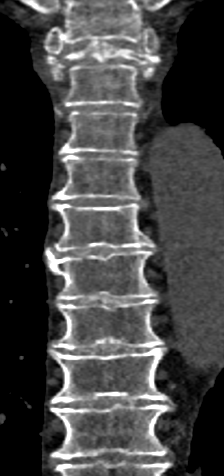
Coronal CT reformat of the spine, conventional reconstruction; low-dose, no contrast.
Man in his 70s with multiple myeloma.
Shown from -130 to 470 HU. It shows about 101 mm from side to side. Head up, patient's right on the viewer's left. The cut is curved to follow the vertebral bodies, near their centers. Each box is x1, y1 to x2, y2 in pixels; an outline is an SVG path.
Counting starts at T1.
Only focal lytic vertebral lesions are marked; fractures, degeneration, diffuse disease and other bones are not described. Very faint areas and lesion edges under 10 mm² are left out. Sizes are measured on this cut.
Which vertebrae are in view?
The image shows T1 to T11.
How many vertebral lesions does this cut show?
Three osteolytic lesions.
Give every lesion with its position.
- 11 x 5 mm osteolytic lesion, at x1=72 y1=167 x2=86 y2=191.
- 12 x 10 mm osteolytic lesion, outline M120 309L123 310L126 320L130 318V314H135L140 319V322L136 323L126 320L123 323L124 333L115 330V318Z.
- 13 x 7 mm osteolytic lesion, in 2 parts (size of the first), outline M97 415L106 416L105 423L107 427L104 430L96 427L81 429L88 416Z and x1=96 y1=436 x2=105 y2=444.